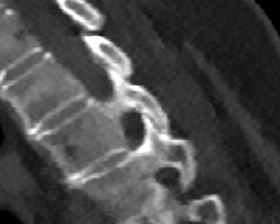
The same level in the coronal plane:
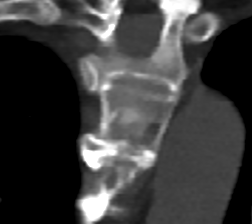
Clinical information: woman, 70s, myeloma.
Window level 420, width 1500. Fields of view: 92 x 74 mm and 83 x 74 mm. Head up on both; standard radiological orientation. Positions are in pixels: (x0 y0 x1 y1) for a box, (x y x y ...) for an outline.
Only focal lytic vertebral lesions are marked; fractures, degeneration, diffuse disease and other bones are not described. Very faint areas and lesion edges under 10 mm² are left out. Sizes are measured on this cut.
Sagittal and coronal CT close-ups of one vertebra, virtual monoenergetic reconstruction at 40 keV; non-contrast, dual-layer spectral CT.
Thoracic spine.
Centered on T4. Neighbors in view: T2, T3, T5 and T6.
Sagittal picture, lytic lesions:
- Lytic lesion, 4 by 3 mm, at (64 145 75 155).
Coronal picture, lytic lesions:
Lytic lesion, 6 by 3 mm, at (145 123 159 133).
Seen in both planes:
The lesion at (64 145 75 155) (sagittal) is the one at (145 123 159 133) (coronal): 4 mm front to back, 5 mm side to side, 3 mm tall.